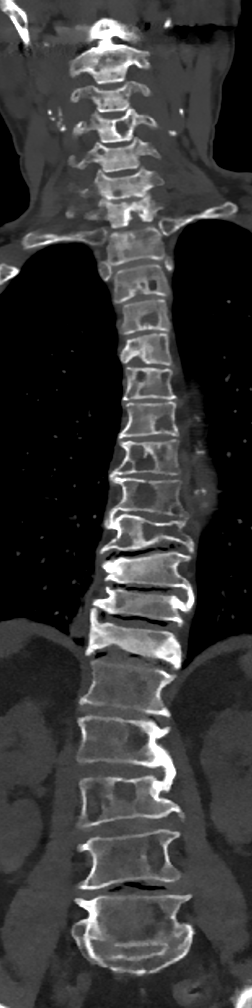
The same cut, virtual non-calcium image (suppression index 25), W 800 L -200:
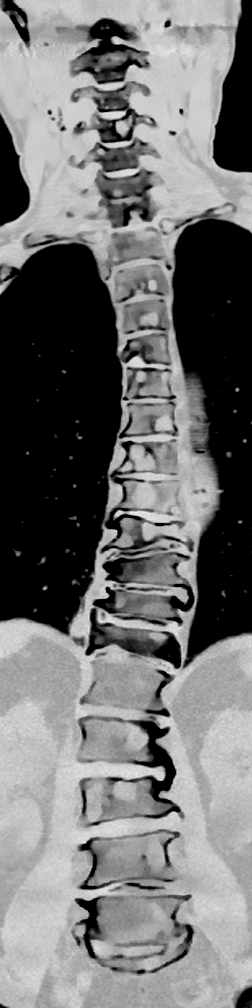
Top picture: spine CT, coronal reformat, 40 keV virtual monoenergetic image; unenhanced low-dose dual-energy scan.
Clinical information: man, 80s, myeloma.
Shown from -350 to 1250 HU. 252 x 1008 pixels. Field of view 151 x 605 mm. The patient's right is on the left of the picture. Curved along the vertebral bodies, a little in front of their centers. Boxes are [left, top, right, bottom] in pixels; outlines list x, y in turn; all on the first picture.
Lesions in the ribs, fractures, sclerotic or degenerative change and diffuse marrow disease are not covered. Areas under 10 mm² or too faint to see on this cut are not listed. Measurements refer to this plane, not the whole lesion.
Levels shown: C1 to L5.
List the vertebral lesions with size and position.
- Focal osteolytic lesion, 1.2 x 0.8 cm, at [116, 117, 131, 135].
- Focal osteolytic lesion, 0.6 x 0.3 cm, at [113, 190, 121, 195].
- Focal osteolytic lesion, 0.7 x 0.5 cm, at [98, 207, 107, 215].
- Focal osteolytic lesion, 0.5 x 0.4 cm, at [131, 211, 138, 217].
- Focal osteolytic lesion, 0.7 x 0.5 cm, at [148, 280, 156, 289].
- Focal osteolytic lesion, 1.1 x 0.8 cm, at [140, 311, 158, 324].
- Focal osteolytic lesion, 0.8 x 0.3 cm, at [160, 337, 164, 349].
- Focal osteolytic lesion, 0.6 x 0.5 cm, at [137, 371, 144, 381].
- Focal osteolytic lesion, 0.7 x 0.4 cm, at [162, 373, 169, 383].
- Focal osteolytic lesion, 1.2 x 1.0 cm, at [155, 414, 172, 430].
- Focal osteolytic lesion, 1.8 x 1.2 cm, seen as 3 separate areas, of which the first was measured, [131, 446, 154, 469], [157, 446, 165, 460] and [121, 462, 131, 470].
- Focal osteolytic lesion, 1.6 x 1.5 cm, at [131, 483, 156, 507].
- Focal osteolytic lesion, 0.9 x 0.5 cm, seen as 2 separate areas, of which the first was measured, [165, 499, 175, 510] and [171, 507, 177, 513].
- Focal osteolytic lesion, 1.0 x 0.8 cm, at [118, 533, 131, 546].
- Focal osteolytic lesion, 2.8 x 1.0 cm, at [142, 523, 185, 540].
- Focal osteolytic lesion, 0.7 x 0.5 cm, at [116, 599, 125, 607].
- Focal osteolytic lesion, 1.7 x 1.3 cm, at [123, 724, 147, 751].
- Focal osteolytic lesion, 2.3 x 0.9 cm, at [87, 783, 102, 820].
- Focal osteolytic lesion, 1.5 x 1.2 cm, at [114, 781, 135, 802].
- Focal osteolytic lesion, 2.3 x 1.1 cm, at [147, 835, 164, 873].
- Focal osteolytic lesion, 0.8 x 0.6 cm, at [75, 925, 85, 936].
- Focal osteolytic lesion, 1.2 x 0.7 cm, seen as 3 separate areas, of which the first was measured, [151, 903, 164, 921], [163, 919, 172, 933] and [147, 928, 154, 933].